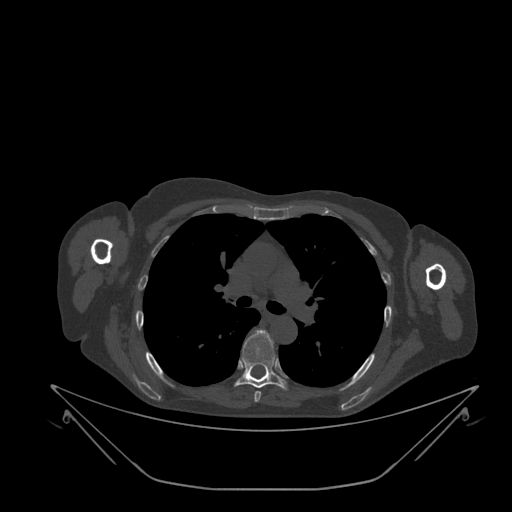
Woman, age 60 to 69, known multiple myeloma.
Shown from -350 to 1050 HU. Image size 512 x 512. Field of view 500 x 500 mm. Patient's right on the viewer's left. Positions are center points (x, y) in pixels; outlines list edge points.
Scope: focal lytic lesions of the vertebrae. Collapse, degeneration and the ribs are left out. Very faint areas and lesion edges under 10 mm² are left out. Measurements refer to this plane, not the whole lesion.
CT, axial slice, full field of view, conventional reconstruction; unenhanced low-dose dual-energy scan.
Region: thoracic spine.
Recorded lesions:
No focal lytic lesion is marked on this image.